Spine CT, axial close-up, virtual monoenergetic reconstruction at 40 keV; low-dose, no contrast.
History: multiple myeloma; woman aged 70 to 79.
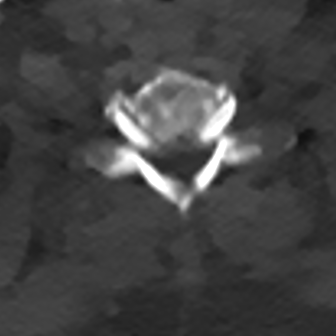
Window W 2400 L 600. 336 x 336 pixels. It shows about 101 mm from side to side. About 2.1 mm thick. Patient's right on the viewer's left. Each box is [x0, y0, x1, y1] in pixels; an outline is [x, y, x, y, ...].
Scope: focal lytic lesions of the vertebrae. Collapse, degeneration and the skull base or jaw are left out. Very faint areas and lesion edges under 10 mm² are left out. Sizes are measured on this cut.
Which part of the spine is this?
Cervical spine.
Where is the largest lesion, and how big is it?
- Focal osteolytic lesion, 0.5 x 0.4 cm, at [161, 87, 176, 99].